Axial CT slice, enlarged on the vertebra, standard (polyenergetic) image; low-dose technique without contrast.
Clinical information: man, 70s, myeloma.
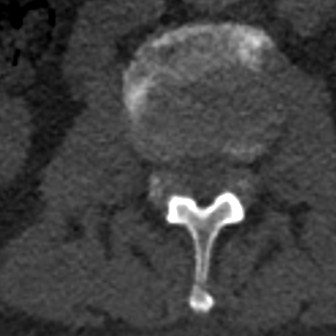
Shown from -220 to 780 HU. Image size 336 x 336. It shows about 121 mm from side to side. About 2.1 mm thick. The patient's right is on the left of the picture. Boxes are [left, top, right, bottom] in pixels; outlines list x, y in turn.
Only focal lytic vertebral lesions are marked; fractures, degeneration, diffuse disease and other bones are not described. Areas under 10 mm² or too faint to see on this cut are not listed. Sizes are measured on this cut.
The slice lies in the lumbar spine.
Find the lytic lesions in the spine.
No focal lytic lesion is marked on this image.